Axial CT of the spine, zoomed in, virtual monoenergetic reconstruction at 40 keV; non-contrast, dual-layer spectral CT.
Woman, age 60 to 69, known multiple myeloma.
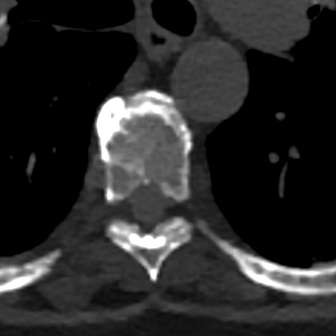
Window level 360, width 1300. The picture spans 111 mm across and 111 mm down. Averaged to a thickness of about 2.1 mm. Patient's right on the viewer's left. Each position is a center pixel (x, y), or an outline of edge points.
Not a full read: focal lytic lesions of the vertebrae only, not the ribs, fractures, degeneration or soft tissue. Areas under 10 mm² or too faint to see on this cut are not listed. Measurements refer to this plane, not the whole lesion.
Region: thoracic spine.
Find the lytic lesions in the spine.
Focal lytic lesion, 8 x 4 mm, at center (119, 177). 7 x 4 mm focal lytic lesion, at center (170, 134).
Summary: two focal lytic lesions.